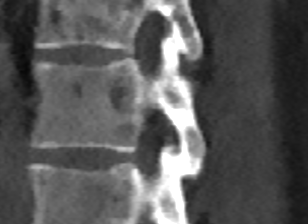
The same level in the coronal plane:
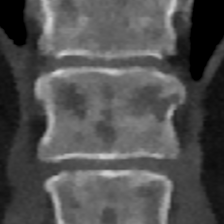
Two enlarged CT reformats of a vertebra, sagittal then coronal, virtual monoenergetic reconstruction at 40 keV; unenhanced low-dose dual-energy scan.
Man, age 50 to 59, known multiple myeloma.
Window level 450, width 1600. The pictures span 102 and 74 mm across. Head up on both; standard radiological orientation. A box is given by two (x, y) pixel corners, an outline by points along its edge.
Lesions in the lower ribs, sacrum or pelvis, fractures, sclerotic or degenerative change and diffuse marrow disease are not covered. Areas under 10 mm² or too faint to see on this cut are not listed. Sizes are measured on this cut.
The pictures show the thoracic and lumbar spine.
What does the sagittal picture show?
| Label | Size on this cut | Position |
|---|---|---|
| focal lytic lesion | partly shown | (49, 0)-(60, 26) |
| focal lytic lesion | partly shown | (128, 0)-(142, 9) |
| focal lytic lesion | 8 mm | (110, 87)-(125, 109) |
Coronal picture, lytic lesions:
| Finding | Size | Location |
|---|---|---|
| focal lytic lesion | partly shown | (61, 0)-(75, 11) |
| focal lytic lesion | 13 mm | (55, 83)-(86, 118) |
| focal lytic lesion | 9 mm | (95, 120)-(116, 147) |
| focal lytic lesion | 12 mm | outline (149, 86) (157, 89) (156, 94) (160, 99) (170, 100) (161, 121) (148, 106) (136, 101) |
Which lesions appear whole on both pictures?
The lesion at (110, 87)-(125, 109) (sagittal) is the one at (55, 83)-(86, 118) (coronal): 5 mm front to back, 10 mm side to side, 12 mm tall.